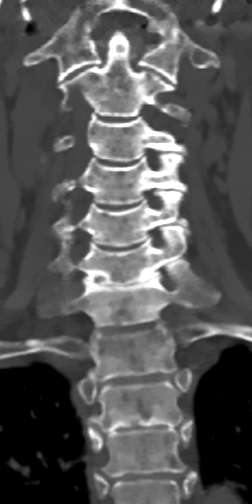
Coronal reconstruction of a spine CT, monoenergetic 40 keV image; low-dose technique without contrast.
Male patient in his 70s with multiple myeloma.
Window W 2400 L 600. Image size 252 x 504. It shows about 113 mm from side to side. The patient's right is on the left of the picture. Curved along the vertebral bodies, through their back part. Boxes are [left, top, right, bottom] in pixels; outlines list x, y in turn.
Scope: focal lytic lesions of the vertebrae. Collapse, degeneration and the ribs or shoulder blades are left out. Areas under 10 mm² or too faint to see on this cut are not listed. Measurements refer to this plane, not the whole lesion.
The image shows C1 to T4.
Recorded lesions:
[{"label": "osteolytic lesion", "size": "9 x 6 mm", "location": "[136, 400, 150, 418]"}]